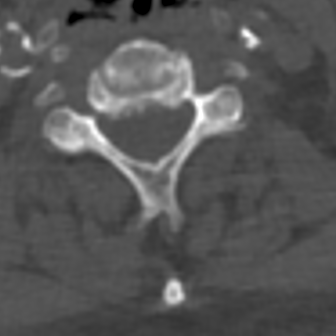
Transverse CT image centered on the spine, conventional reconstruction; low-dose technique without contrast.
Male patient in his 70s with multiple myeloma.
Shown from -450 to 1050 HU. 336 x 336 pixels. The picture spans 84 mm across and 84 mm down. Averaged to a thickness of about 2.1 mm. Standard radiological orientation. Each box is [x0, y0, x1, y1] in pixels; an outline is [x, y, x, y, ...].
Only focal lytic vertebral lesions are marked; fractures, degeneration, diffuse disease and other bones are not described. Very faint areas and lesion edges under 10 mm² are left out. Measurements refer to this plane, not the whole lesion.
Cervical spine.
Spine lesions on this image:
No focal lytic lesion is marked on this image.